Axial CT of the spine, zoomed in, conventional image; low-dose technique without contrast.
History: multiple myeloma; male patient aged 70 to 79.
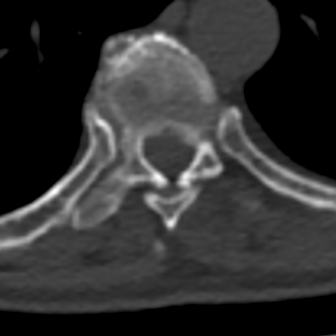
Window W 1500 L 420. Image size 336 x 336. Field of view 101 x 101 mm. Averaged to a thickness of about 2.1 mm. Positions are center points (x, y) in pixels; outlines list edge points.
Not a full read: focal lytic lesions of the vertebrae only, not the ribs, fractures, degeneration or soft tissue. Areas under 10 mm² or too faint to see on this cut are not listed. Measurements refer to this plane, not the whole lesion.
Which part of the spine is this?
Region: thoracic spine.
Levels in the slice: T6 and T7.
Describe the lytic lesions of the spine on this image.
No lytic lesion is recorded on this cut.